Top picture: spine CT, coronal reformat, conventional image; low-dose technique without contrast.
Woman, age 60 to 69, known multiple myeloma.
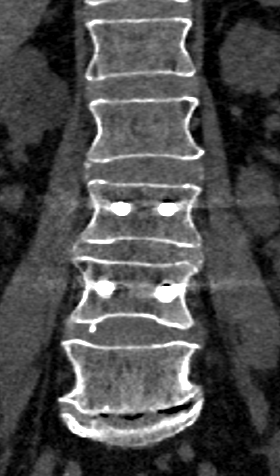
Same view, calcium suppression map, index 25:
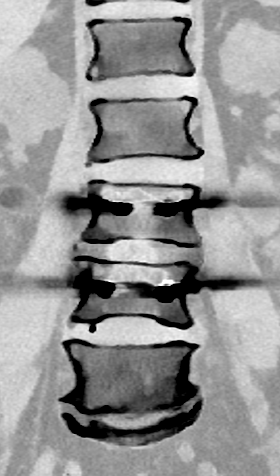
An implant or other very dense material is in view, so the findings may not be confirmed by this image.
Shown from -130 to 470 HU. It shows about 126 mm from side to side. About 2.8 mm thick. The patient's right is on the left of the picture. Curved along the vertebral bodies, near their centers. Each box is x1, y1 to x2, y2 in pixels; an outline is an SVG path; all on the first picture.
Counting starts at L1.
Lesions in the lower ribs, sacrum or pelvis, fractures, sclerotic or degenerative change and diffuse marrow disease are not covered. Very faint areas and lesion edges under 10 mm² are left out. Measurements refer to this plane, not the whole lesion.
The image shows L1 to L5.
Lesions:
Focal osteolytic lesion, 6 by 4 mm, at x1=181 y1=101 x2=189 y2=113. Focal osteolytic lesion, 4 by 4 mm, at x1=79 y1=262 x2=87 y2=270.
Total: two focal osteolytic lesions. The largest measures 6 by 4 mm.